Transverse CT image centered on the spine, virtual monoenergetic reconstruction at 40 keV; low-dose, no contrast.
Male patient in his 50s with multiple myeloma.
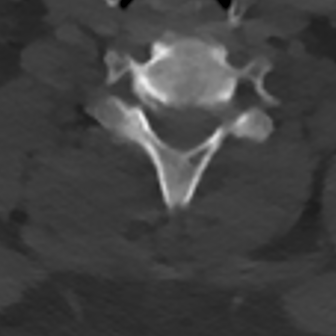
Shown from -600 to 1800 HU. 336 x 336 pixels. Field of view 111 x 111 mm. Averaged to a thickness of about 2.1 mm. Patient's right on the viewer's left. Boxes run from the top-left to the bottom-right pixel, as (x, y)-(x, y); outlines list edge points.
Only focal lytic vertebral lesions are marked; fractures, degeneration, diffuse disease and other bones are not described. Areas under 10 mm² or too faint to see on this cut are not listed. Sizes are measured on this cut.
Region: cervical spine.
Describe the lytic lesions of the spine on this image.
No focal lytic lesion is marked on this image.